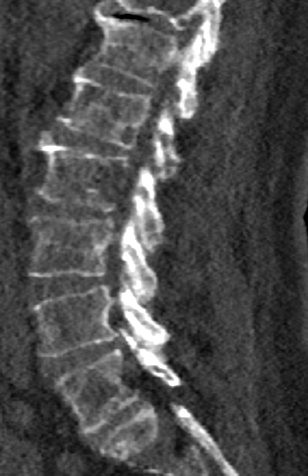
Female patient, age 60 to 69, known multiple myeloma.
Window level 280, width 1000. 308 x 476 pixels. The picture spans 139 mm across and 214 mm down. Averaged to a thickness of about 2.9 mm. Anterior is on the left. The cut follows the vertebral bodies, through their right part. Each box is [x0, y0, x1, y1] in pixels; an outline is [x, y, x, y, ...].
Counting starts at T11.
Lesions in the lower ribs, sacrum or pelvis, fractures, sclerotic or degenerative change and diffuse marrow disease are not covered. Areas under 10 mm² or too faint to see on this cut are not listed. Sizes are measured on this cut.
Sagittal CT reformat of the spine, conventional image; low-dose, no contrast.
Vertebrae in view: T11 to L5.
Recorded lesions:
Partly shown lytic lesion, at [135, 0, 181, 15]; attenuation near 30 HU.
1.1 x 0.7 cm lytic lesion, at [141, 33, 164, 49]; attenuation near 90 HU.
1.4 x 0.7 cm lytic lesion, in 4 parts (size of the first), [74, 87, 101, 105], [106, 97, 118, 117], [122, 128, 131, 140] and [100, 118, 110, 127]; attenuation near 50 HU.
2.4 x 1.7 cm lytic lesion, in 2 parts (size of the first), outline [113, 162, 118, 163, 121, 172, 114, 183, 114, 194, 111, 200, 105, 199, 101, 195, 100, 190, 96, 187, 88, 187, 86, 192, 80, 193, 77, 188, 72, 185, 72, 183, 77, 183, 82, 189, 85, 186, 85, 183, 91, 179, 91, 176, 98, 165, 110, 167] and [56, 160, 68, 177]; attenuation near 40 HU.
0.5 x 0.4 cm lytic lesion, at [44, 245, 53, 254].
1.7 x 1.4 cm lytic lesion, at [80, 372, 116, 408]; attenuation near 40 HU.